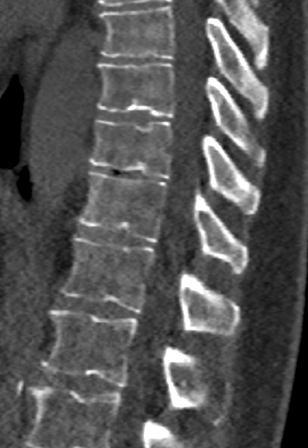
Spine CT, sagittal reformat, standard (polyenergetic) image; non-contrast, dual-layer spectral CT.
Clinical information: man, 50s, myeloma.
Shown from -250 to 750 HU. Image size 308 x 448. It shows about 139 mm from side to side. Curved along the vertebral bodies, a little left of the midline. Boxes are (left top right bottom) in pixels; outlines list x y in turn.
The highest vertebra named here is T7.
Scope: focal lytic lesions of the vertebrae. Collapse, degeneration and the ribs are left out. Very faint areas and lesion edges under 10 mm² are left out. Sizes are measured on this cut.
The image shows T7 to L2.
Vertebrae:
T7: (99 0 267 68)
T8: (100 6 267 116)
T9: (97 64 265 165)
T10: (91 120 259 214)
T11: (80 173 248 273)
T12: (62 237 239 336)
L1: (41 311 221 423)
L2: (26 387 185 447)
Findings:
Focal osteolytic lesion, 6 x 4 mm, at (106 148 115 161).